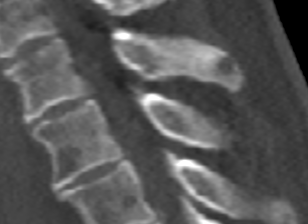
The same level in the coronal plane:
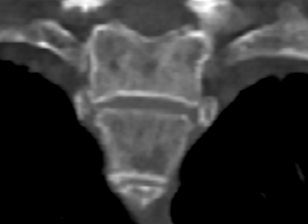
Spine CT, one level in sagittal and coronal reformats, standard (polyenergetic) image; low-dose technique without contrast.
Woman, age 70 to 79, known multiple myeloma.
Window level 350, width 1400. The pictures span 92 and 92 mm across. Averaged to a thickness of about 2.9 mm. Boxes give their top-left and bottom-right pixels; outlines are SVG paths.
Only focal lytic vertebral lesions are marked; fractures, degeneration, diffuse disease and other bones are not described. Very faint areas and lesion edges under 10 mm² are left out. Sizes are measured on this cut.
Region: cervical and thoracic spine.
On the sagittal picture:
- 1.0 x 0.6 cm focal osteolytic lesion, at x1=59 y1=148 x2=80 y2=177.
- Partly shown focal osteolytic lesion, at x1=95 y1=208 x2=110 y2=223.
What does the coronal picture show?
1.1 x 0.8 cm focal osteolytic lesion, at x1=133 y1=147 x2=164 y2=173.
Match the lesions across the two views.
The lesion at x1=59 y1=148 x2=80 y2=177 (sagittal) is the one at x1=133 y1=147 x2=164 y2=173 (coronal): 6 mm front to back, 9 mm side to side, 9 mm tall.